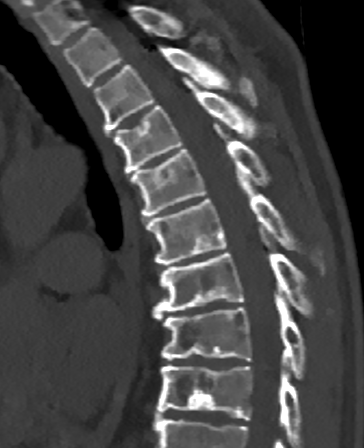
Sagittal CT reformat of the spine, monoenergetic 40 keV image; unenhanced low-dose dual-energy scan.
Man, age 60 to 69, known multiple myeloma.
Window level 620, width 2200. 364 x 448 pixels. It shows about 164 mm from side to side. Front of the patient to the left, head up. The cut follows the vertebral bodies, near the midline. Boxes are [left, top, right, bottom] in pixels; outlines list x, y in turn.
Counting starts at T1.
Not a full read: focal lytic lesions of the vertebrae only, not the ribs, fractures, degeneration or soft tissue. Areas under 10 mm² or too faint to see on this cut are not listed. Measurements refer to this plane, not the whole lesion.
The image shows T1 to T10.
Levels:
T1: [35, 0, 86, 43]; T2: [64, 6, 182, 85]; T3: [94, 46, 253, 130]; T4: [116, 79, 255, 172]; T5: [131, 129, 267, 215]; T6: [146, 182, 291, 263]; T7: [155, 253, 308, 313]; T8: [155, 296, 303, 376]; T9: [157, 367, 299, 446]; T10: [155, 416, 283, 447]
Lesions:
| Label | Size on this cut | Position |
|---|---|---|
| focal lytic lesion | 9 mm | [64, 9, 82, 19] |
| focal lytic lesion | 4 mm | [161, 222, 167, 231] |
| focal lytic lesion | 7 mm | [200, 275, 211, 289] |
| focal lytic lesion | 12 mm | [181, 324, 199, 349] |
| focal lytic lesion | 6 mm | [235, 313, 243, 325] |
| focal lytic lesion | 12 mm | [176, 375, 190, 401] |